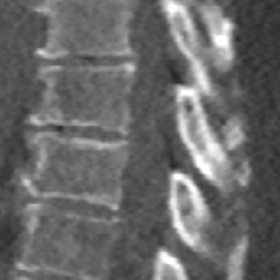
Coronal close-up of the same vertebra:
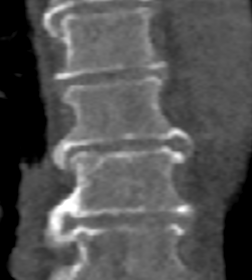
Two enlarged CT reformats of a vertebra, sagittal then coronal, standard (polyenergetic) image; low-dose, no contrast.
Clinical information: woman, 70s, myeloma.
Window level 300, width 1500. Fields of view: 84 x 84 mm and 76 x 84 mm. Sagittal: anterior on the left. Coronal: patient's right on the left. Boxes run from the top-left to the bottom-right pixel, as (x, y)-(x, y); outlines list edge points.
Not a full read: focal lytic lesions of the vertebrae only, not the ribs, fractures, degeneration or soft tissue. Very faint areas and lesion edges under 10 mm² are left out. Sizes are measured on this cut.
The pictures show the thoracic spine.
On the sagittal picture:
1.1 x 0.8 cm osteolytic lesion, outline (64, 78) (77, 80) (84, 90) (78, 96) (80, 102) (73, 104) (73, 107) (79, 110) (76, 113) (65, 113) (59, 106) (61, 101) (56, 88). 0.6 x 0.5 cm osteolytic lesion, at (73, 224)-(88, 244).
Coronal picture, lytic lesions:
1.0 x 0.6 cm osteolytic lesion, outline (122, 93) (129, 93) (134, 96) (137, 103) (144, 104) (145, 116) (125, 116) (125, 104) (120, 96). Osteolytic lesion, partly shown, outline (113, 230) (124, 234) (124, 238) (133, 246) (122, 262) (125, 274) (121, 279) (113, 279) (111, 275) (104, 274) (90, 263) (91, 241) (96, 236) (108, 239) (109, 232).
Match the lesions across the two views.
The lesion at (56, 78)-(84, 113) (sagittal) is the one at (120, 93)-(146, 116) (coronal): 8 mm front to back, 8 mm side to side, 11 mm tall.